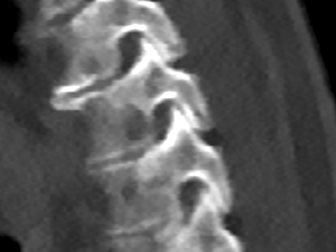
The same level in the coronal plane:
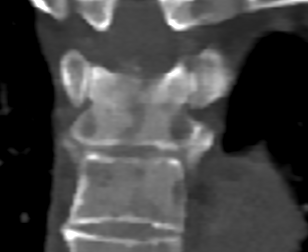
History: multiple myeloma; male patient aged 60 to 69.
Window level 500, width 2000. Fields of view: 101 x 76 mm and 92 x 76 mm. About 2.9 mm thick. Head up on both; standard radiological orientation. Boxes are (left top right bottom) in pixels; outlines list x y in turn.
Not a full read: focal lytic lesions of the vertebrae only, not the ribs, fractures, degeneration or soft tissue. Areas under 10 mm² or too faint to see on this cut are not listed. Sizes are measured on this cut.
Two enlarged CT reformats of a vertebra, sagittal then coronal, virtual monoenergetic reconstruction at 40 keV; non-contrast, dual-layer spectral CT.
Region: thoracic spine.
The pictures are centered on T5. Also in view: T3, T4, T6 and T7.
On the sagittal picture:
5 by 4 mm focal osteolytic lesion, at (86 57 99 73).
9 by 7 mm focal osteolytic lesion, at (122 110 149 139).
8 by 5 mm focal osteolytic lesion, at (122 180 137 204).
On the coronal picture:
6 by 4 mm focal osteolytic lesion, at (83 119 95 136).
7 by 6 mm focal osteolytic lesion, at (171 115 190 138).
10 by 8 mm focal osteolytic lesion, at (86 161 117 186).
7 by 4 mm focal osteolytic lesion, at (173 179 186 202).
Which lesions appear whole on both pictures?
Sagittal (122 110 149 139) matches coronal (171 115 190 138); AP 8 mm, transverse 6 mm, craniocaudal 9 mm.
The lesion at (122 180 137 204) (sagittal) is the one at (173 179 186 202) (coronal): 5 mm front to back, 4 mm side to side, 7 mm tall.